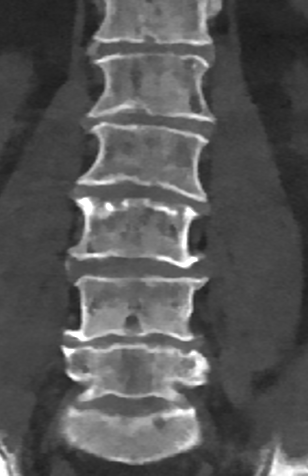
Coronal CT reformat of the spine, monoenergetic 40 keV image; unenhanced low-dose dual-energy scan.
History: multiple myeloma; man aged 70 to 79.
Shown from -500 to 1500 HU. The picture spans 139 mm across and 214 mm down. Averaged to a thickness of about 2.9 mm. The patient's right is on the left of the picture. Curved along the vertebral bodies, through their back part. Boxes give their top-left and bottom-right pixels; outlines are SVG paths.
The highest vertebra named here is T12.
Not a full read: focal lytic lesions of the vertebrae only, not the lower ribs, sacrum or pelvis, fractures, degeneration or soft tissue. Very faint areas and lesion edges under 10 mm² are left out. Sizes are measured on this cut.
The image shows T12 to L5.
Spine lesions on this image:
- 13 mm osteolytic lesion, at x1=130 y1=67 x2=142 y2=95.
- 9 mm osteolytic lesion, at x1=189 y1=93 x2=201 y2=112.
- 8 mm osteolytic lesion, in 2 parts (size of the first), x1=102 y1=217 x2=120 y2=231 and x1=91 y1=224 x2=99 y2=234.
- 7 mm osteolytic lesion, at x1=126 y1=316 x2=138 y2=329.